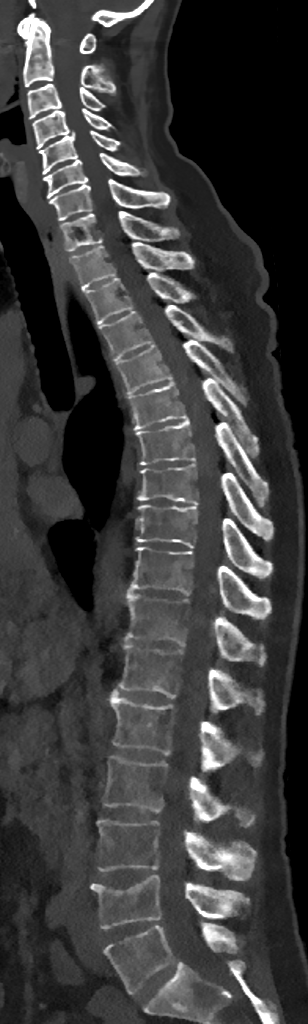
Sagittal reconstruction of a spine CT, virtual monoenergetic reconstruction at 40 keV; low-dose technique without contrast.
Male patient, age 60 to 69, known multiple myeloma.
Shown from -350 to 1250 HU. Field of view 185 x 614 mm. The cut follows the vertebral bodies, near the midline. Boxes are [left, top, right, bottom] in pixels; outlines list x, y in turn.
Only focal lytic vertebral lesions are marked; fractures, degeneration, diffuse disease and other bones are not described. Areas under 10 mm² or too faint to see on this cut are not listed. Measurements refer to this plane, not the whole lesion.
Levels shown: C1 to L5.
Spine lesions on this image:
1.0 x 0.7 cm focal osteolytic lesion, at [53, 175, 66, 187]. Focal osteolytic lesion, 1.1 x 0.8 cm, at [69, 227, 85, 240]. 0.7 x 0.4 cm focal osteolytic lesion, at [160, 717, 169, 723]. Focal osteolytic lesion, 1.8 x 1.2 cm, outline [148, 890, 153, 892, 152, 897, 154, 899, 150, 903, 151, 904, 149, 907, 144, 910, 144, 912, 148, 913, 148, 915, 132, 911, 130, 909, 131, 908, 134, 908, 136, 910, 137, 909, 137, 903, 140, 897, 139, 895, 145, 893]. 1.3 x 0.8 cm focal osteolytic lesion, at [147, 941, 165, 955].
Summary: five focal osteolytic lesions. The largest measures 1.8 x 1.2 cm.